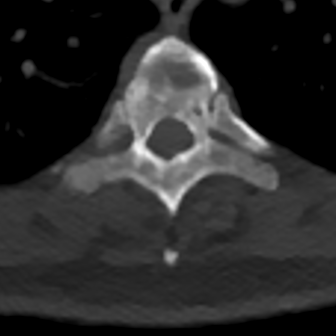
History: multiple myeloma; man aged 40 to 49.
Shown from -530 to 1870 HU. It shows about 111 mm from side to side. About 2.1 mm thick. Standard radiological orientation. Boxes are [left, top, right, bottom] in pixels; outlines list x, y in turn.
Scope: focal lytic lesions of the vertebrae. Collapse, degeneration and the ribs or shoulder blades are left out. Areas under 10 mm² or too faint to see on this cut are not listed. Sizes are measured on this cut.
Axial CT slice, enlarged on the vertebra, monoenergetic 40 keV image; low-dose, no contrast.
The slice lies in the thoracic spine.
Spine lesions on this image:
No lytic lesion was outlined on this cut.